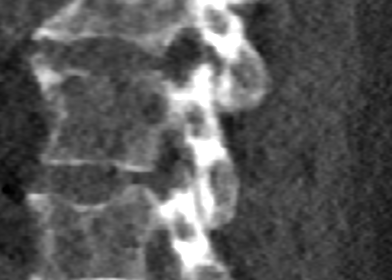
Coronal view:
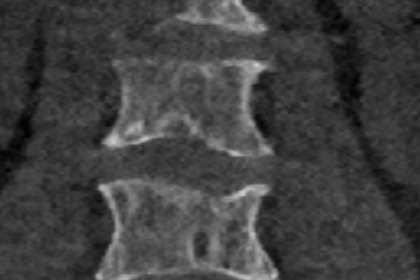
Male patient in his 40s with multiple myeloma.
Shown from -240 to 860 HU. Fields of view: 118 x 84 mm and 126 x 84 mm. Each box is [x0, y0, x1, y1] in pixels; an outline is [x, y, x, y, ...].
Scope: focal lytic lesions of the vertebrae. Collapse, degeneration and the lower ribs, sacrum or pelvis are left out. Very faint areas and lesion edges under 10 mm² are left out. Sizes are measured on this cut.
Two enlarged CT reformats of a vertebra, sagittal then coronal, conventional reconstruction; non-contrast, dual-layer spectral CT.
Lumbar spine.
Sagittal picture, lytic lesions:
Focal osteolytic lesion, 5 mm, at [107, 4, 119, 17]. 31 mm focal osteolytic lesion, outline [111, 74, 136, 85, 142, 102, 156, 104, 162, 111, 155, 123, 143, 120, 140, 111, 104, 115, 101, 120, 108, 131, 106, 145, 114, 138, 122, 145, 121, 152, 113, 159, 104, 149, 96, 148, 90, 153, 84, 150, 93, 139, 77, 136, 71, 130, 73, 121, 68, 118, 67, 97, 61, 90, 64, 81, 75, 76, 81, 82, 93, 82, 87, 90, 91, 96, 107, 96, 112, 92]. Focal osteolytic lesion, 22 mm, seen as 2 separate areas, of which the first was measured, outline [59, 206, 73, 212, 70, 226, 82, 233, 83, 240, 80, 246, 89, 253, 87, 259, 82, 259, 77, 264, 73, 277, 69, 277, 61, 270, 61, 261, 66, 254, 58, 248, 58, 237, 64, 233, 64, 229, 52, 222, 54, 210] and outline [111, 210, 127, 216, 126, 221, 134, 227, 132, 234, 136, 243, 133, 247, 122, 248, 120, 253, 112, 258, 110, 239, 116, 232, 116, 227, 103, 225, 99, 229, 91, 228, 95, 218, 100, 218].
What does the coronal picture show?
Focal osteolytic lesion, partly visible, at [151, 0, 186, 17]. 21 mm focal osteolytic lesion, at [184, 68, 240, 131]. Focal osteolytic lesion, 8 mm, at [193, 230, 209, 257]. Focal osteolytic lesion, 18 mm, outline [240, 210, 244, 211, 244, 223, 237, 234, 238, 246, 228, 256, 228, 266, 224, 267, 221, 262, 226, 254, 226, 222, 239, 220, 237, 211].
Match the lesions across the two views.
The lesion at [61, 74, 162, 159] (sagittal) is the one at [184, 68, 240, 131] (coronal): 30 mm front to back, 17 mm side to side, 26 mm tall.